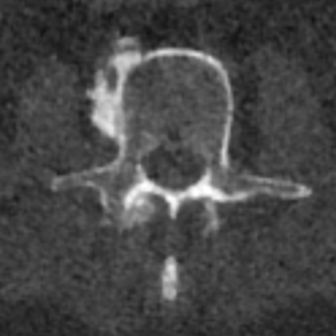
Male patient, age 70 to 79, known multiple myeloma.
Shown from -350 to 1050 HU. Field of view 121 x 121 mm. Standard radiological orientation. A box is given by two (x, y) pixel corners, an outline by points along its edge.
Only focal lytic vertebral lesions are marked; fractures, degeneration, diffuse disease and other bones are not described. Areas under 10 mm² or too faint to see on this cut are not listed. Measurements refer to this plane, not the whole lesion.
Transverse CT image centered on the spine, conventional image; low-dose, no contrast.
Region: lumbar spine.
Levels in the slice: L2 and L3.
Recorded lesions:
- 1.0 x 0.6 cm focal lytic lesion, at (130, 70)-(154, 87).